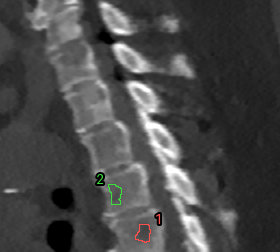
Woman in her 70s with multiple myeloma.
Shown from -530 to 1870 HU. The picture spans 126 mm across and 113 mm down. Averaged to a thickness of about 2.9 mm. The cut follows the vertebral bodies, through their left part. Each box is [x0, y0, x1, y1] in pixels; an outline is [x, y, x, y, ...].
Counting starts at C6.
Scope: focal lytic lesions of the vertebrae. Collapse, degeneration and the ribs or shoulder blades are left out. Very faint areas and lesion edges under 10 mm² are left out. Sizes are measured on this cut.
Sagittal CT reformat of the spine, virtual monoenergetic reconstruction at 40 keV; unenhanced low-dose dual-energy scan.
Vertebrae in view: C6 to T5.
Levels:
C6: [32, 0, 76, 20]; C7: [34, 0, 176, 51]; T1: [51, 41, 193, 91]; T2: [64, 77, 161, 131]; T3: [81, 110, 178, 175]; T4: [97, 152, 228, 227]; T5: [108, 200, 208, 251]
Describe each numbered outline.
1. 8 by 6 mm lytic lesion, at [136, 225, 149, 241].
2. Lytic lesion, 10 by 5 mm, at [109, 185, 120, 203].